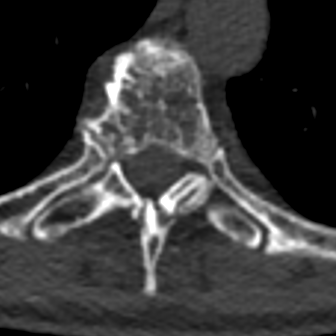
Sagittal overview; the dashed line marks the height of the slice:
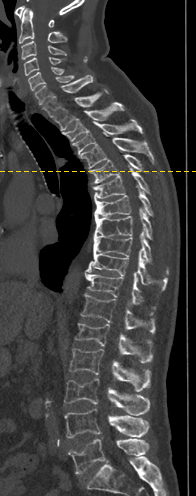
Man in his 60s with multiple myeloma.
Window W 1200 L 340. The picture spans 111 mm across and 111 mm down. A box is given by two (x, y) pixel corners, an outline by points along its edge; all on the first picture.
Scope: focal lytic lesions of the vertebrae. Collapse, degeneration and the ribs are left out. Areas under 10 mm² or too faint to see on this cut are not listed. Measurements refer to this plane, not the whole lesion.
First image: spine CT, axial close-up, standard (polyenergetic) image; non-contrast, dual-layer spectral CT.
The slice cuts parts of T5 and T6.
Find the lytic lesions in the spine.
6 mm focal lytic lesion, at (103, 124)-(119, 134). 21 mm focal lytic lesion, outline (154, 80) (164, 95) (171, 92) (183, 92) (193, 99) (190, 113) (196, 119) (196, 128) (192, 132) (184, 132) (175, 121) (168, 117) (167, 104) (163, 97) (155, 101) (144, 98) (153, 86).
Total: two focal lytic lesions. The largest measures 21 mm.